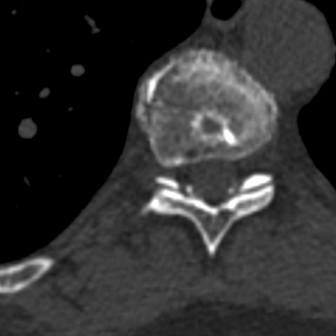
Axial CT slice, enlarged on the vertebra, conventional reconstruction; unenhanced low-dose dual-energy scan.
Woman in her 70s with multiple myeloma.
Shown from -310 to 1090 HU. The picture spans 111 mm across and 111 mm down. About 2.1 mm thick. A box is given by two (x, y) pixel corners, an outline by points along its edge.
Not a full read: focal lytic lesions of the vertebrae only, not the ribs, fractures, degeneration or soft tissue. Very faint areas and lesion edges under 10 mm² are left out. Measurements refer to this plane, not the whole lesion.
Thoracic spine.
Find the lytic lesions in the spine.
| Label | Size on this cut | Position |
|---|---|---|
| osteolytic lesion | 5 x 3 mm | (184, 149)-(197, 157) |